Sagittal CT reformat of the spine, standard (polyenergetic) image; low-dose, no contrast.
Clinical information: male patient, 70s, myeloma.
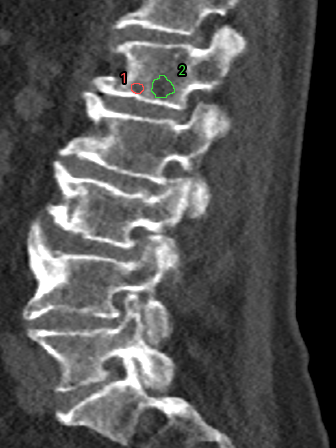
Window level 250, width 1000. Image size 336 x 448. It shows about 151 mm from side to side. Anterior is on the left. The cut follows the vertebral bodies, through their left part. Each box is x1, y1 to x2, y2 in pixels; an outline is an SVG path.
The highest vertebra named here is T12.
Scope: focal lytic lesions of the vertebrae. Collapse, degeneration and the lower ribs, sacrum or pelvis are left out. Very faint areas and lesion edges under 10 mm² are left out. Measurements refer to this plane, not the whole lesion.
Vertebrae in view: T12 to L5.
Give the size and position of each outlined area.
1. Focal lytic lesion, 5 x 4 mm, at x1=132 y1=84 x2=142 y2=92.
2. Focal lytic lesion, 10 x 9 mm, at x1=152 y1=76 x2=173 y2=96.